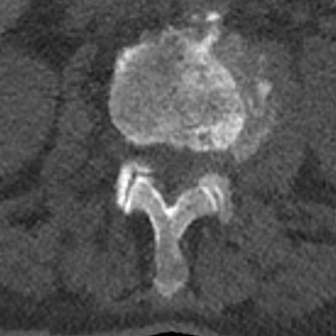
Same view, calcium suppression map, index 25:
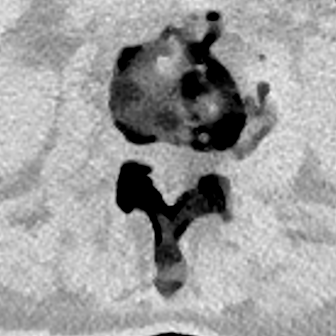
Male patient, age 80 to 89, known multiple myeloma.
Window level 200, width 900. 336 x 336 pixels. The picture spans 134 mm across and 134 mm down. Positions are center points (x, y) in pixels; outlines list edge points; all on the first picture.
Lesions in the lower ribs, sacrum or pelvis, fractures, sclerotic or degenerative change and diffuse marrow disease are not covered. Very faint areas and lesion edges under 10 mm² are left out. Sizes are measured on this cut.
Top picture: axial CT slice, enlarged on the vertebra, virtual monoenergetic reconstruction at 80 keV; low-dose technique without contrast.
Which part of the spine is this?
The slice lies in the lumbar spine.
The slice cuts parts of L2 and L3.
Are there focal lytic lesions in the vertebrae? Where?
No focal lytic lesion is marked on this image.